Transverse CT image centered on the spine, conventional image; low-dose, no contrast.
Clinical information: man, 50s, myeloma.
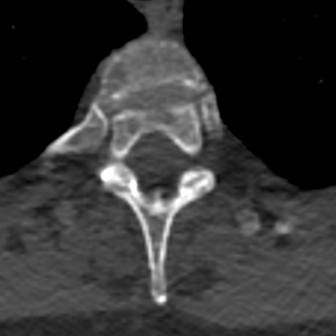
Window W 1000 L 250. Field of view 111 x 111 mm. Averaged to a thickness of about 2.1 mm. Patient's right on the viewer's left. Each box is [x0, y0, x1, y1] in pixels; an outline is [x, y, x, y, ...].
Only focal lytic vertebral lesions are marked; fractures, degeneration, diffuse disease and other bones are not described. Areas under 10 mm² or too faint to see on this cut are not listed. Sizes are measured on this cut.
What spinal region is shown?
Region: thoracic spine.
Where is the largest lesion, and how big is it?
6 by 4 mm focal osteolytic lesion, at [155, 112, 173, 123].
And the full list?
5 by 4 mm focal osteolytic lesion, at [110, 68, 124, 79].
5 by 4 mm focal osteolytic lesion, at [128, 119, 141, 132].
6 by 4 mm focal osteolytic lesion, at [155, 112, 173, 123].